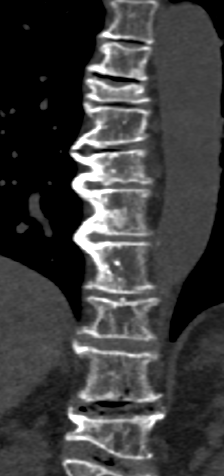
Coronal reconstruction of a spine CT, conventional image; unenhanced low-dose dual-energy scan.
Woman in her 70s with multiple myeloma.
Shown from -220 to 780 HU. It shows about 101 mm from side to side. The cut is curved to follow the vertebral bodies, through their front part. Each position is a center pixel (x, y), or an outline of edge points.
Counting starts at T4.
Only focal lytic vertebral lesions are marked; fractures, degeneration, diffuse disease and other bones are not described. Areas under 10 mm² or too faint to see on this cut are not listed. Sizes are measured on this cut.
Levels shown: T4 to L2.
Lesions:
| Finding | Size | Location |
|---|---|---|
| focal osteolytic lesion | 17 mm, about 60 HU inside | in 2 parts (size of the first), center (134, 18) and center (141, 29) |
| focal osteolytic lesion | 5 mm | center (122, 60) |
| focal osteolytic lesion | 16 mm, about 40 HU inside | outline (134, 112) (141, 114) (141, 118) (129, 133) (122, 132) (119, 124) (108, 124) (108, 121) (111, 119) (119, 120) (121, 124) (125, 124) (129, 118) (129, 114) |
| focal osteolytic lesion | 8 mm | center (122, 165) |
| focal osteolytic lesion | 9 mm, about 70 HU inside | center (114, 200) |
| focal osteolytic lesion | 19 mm, about 50 HU inside | center (123, 265) |
| focal osteolytic lesion | 13 mm, about 20 HU inside | in 2 parts (size of the first), center (123, 319) and center (104, 326) |
| focal osteolytic lesion | 14 mm, about 30 HU inside | center (127, 439) |